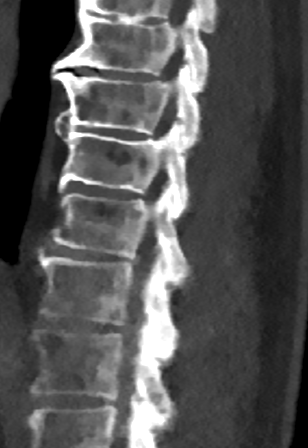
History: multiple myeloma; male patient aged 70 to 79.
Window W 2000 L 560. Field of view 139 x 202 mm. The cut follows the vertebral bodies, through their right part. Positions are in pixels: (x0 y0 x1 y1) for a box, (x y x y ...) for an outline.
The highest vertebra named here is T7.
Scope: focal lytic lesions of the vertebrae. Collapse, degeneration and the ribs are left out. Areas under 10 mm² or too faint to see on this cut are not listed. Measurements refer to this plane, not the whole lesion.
Spine CT, sagittal reformat, virtual monoenergetic reconstruction at 40 keV; low-dose technique without contrast.
Levels shown: T7 to L2.
Lesions:
Partly shown focal lytic lesion, at (106 0 117 8). 12 by 7 mm focal lytic lesion, at (94 25 119 42). 17 by 14 mm focal lytic lesion, outline (93 86 98 89 98 101 106 106 106 113 101 119 96 119 93 113 85 119 79 119 79 105 75 101 75 98 78 96 88 98 90 96 90 88). 12 by 8 mm focal lytic lesion, at (106 146 130 166). Focal lytic lesion, 5 by 2 mm, at (140 158 145 167). 9 by 6 mm focal lytic lesion, at (95 203 115 216). Focal lytic lesion, 10 by 9 mm, at (42 334 63 355).
In all, seven focal lytic lesions on this image.